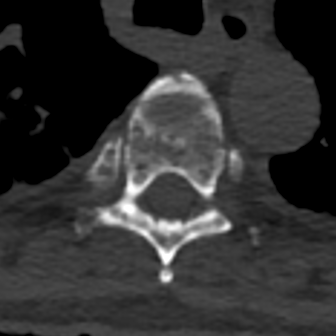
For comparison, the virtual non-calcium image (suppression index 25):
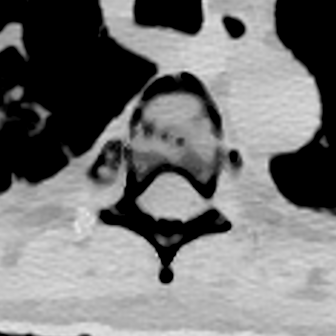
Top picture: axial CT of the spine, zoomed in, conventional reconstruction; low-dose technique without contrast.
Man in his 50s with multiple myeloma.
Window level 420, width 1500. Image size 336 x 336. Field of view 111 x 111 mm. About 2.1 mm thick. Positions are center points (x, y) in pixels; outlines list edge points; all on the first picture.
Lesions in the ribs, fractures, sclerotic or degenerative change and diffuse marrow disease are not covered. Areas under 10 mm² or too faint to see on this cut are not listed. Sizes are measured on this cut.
Region: thoracic spine.
Spine lesions on this image:
| Label | Size on this cut | Position |
|---|---|---|
| lytic lesion | 18 by 7 mm, about 110 HU inside | in 2 parts (size of the first), outline (136, 127) (143, 130) (146, 138) (159, 141) (174, 149) (183, 150) (183, 153) (178, 156) (178, 161) (175, 163) (154, 149) (139, 151) (134, 148) (133, 142) (138, 136) and center (205, 140) |